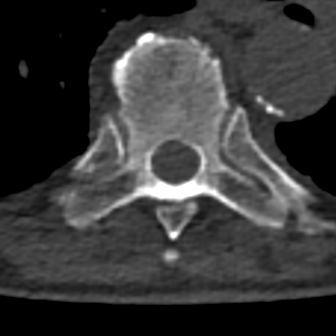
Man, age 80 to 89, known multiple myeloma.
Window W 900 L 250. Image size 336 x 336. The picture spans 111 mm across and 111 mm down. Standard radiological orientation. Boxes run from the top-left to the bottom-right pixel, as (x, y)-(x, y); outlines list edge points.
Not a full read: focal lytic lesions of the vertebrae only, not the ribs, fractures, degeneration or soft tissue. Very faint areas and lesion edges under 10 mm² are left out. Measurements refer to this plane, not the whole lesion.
Spine CT, axial close-up, standard (polyenergetic) image; non-contrast, dual-layer spectral CT.
Thoracic spine.
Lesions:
No lytic lesion is recorded on this cut.